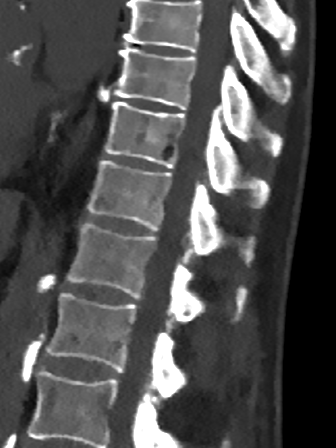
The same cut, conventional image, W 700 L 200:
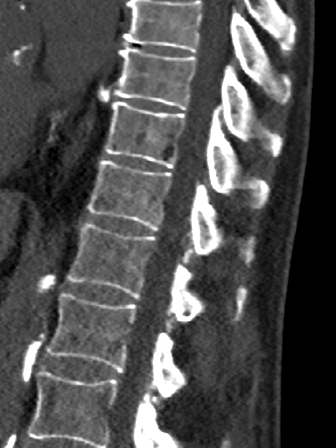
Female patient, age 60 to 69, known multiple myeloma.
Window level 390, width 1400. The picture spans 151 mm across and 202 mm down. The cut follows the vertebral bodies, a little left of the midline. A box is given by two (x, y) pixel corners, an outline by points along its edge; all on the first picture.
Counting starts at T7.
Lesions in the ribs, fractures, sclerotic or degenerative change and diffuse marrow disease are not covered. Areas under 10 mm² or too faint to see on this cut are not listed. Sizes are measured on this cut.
Top picture: sagittal CT reformat of the spine, monoenergetic 40 keV image; low-dose, no contrast.
The image shows T7 to L2.
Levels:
T7: (243, 0)-(296, 50)
T8: (124, 0)-(290, 96)
T9: (100, 49)-(281, 155)
T10: (106, 102)-(267, 206)
T11: (89, 161)-(254, 257)
T12: (68, 224)-(246, 321)
L1: (47, 294)-(183, 396)
L2: (29, 373)-(227, 447)
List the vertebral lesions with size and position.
Focal osteolytic lesion, 6 by 4 mm, at (136, 132)-(145, 143).
Focal osteolytic lesion, 8 by 5 mm, at (162, 145)-(173, 159).
Focal osteolytic lesion, 8 by 6 mm, at (95, 197)-(110, 211).
Focal osteolytic lesion, 11 by 5 mm, at (43, 388)-(55, 410).